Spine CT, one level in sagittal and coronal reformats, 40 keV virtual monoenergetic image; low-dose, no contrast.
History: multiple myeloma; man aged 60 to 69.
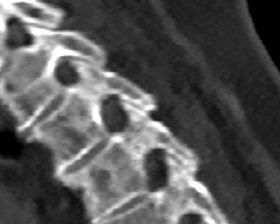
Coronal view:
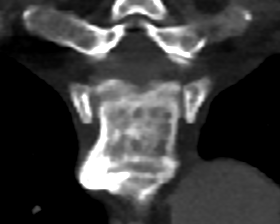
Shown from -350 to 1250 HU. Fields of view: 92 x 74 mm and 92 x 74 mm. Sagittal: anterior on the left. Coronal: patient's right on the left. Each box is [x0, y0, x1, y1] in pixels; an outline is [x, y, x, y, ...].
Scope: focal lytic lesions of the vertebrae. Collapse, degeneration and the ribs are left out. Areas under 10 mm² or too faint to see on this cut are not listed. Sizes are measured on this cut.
Region: thoracic spine.
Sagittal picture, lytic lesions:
[{"label": "focal lytic lesion", "size": "0.6 x 0.3 cm", "location": "[16, 100, 30, 114]"},
{"label": "focal lytic lesion", "size": "0.8 x 0.4 cm", "location": "[66, 129, 82, 147]"},
{"label": "focal lytic lesion", "size": "1.0 x 0.6 cm", "location": "[90, 170, 109, 197]"},
{"label": "focal lytic lesion", "size": "0.6 x 0.4 cm", "location": "[128, 175, 139, 191]"}]
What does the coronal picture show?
[{"label": "focal lytic lesion", "size": "0.6 x 0.4 cm", "location": "[154, 140, 166, 155]"}]
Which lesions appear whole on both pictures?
Sagittal [66, 129, 82, 147] matches coronal [154, 140, 166, 155].